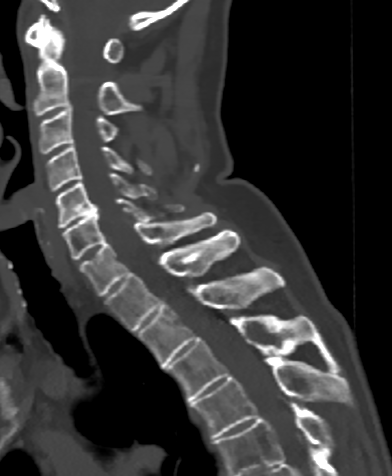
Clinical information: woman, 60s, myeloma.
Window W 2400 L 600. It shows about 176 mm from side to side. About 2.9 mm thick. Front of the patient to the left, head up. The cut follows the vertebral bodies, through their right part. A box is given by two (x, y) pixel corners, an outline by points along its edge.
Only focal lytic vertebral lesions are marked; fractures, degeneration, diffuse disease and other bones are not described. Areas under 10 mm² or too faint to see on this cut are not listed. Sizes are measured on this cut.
Spine CT, sagittal reformat, 40 keV virtual monoenergetic image; unenhanced low-dose dual-energy scan.
The image shows C1 to T6.
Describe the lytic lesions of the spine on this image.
Osteolytic lesion, 0.8 x 0.6 cm, at (71, 233)-(83, 249). Osteolytic lesion, 0.6 x 0.4 cm, at (113, 297)-(122, 310). Osteolytic lesion, 1.6 x 0.8 cm, outline (253, 322) (278, 337) (278, 340) (275, 343) (262, 343) (250, 339) (247, 335) (247, 326). Osteolytic lesion, 0.6 x 0.3 cm, at (220, 411)-(228, 422). Osteolytic lesion, 1.2 x 0.5 cm, in 2 parts (size of the first), (236, 455)-(259, 467) and (254, 432)-(270, 454).
Summary: five osteolytic lesions. The largest measures 1.6 x 0.8 cm.